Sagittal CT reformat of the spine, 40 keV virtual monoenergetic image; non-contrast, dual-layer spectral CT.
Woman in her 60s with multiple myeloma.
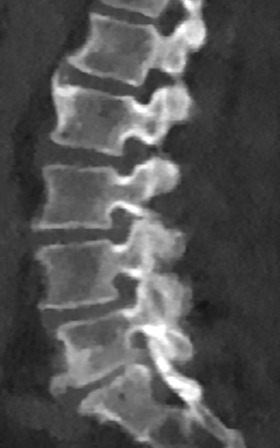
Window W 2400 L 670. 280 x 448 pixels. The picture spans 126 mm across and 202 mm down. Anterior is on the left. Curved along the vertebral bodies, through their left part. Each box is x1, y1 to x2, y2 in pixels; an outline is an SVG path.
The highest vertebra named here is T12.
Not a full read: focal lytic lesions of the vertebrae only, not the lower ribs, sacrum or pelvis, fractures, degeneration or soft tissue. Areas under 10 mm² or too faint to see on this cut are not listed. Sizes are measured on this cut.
Vertebrae in view: T12 to L5.
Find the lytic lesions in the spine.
12 x 8 mm focal lytic lesion, at x1=99 y1=101 x2=121 y2=117.
In all, one focal lytic lesion on this image.